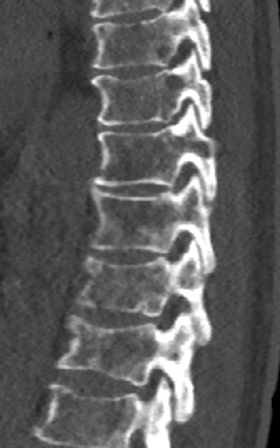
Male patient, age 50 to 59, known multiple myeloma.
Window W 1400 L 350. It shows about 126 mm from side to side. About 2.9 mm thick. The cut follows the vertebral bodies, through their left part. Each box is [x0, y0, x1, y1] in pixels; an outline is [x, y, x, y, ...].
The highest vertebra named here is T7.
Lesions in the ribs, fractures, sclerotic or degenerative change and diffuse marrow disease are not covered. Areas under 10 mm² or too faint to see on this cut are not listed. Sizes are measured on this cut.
Sagittal CT reformat of the spine, standard (polyenergetic) image; non-contrast, dual-layer spectral CT.
Levels shown: T7 to L2.
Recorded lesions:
- Lytic lesion, 0.4 x 0.3 cm, at [102, 2, 109, 10].
- Lytic lesion, 2.1 x 1.4 cm, outline [135, 24, 140, 24, 142, 27, 141, 33, 146, 38, 146, 43, 137, 44, 136, 46, 138, 49, 136, 51, 125, 52, 127, 55, 133, 57, 126, 57, 124, 61, 113, 62, 109, 56, 105, 54, 107, 43, 109, 42, 114, 45, 117, 38, 116, 33, 121, 32, 120, 28, 130, 27].
- Lytic lesion, 1.4 x 1.1 cm, seen as 3 separate areas, of which the first was measured, outline [119, 83, 133, 88, 134, 91, 138, 93, 133, 100, 133, 107, 125, 114, 122, 114, 117, 107, 115, 103, 115, 94, 112, 90, 112, 88], outline [171, 76, 178, 77, 182, 81, 182, 85, 173, 91, 174, 102, 172, 104, 162, 103, 162, 93, 160, 90, 168, 88, 166, 79] and [139, 107, 157, 119].
- Lytic lesion, 3.2 x 1.8 cm, seen as 2 separate areas, of which the first was measured, outline [148, 137, 160, 138, 166, 151, 174, 154, 167, 168, 156, 169, 150, 176, 135, 180, 107, 178, 107, 168, 119, 162, 116, 145, 123, 145, 129, 149, 138, 138] and [105, 137, 123, 141].
- Lytic lesion, 3.0 x 1.7 cm, outline [108, 198, 118, 201, 147, 201, 149, 209, 162, 209, 167, 206, 168, 214, 163, 218, 162, 224, 139, 225, 131, 236, 125, 236, 122, 227, 117, 225, 119, 220, 105, 208, 103, 202].
- Lytic lesion, 2.7 x 1.6 cm, outline [104, 265, 112, 269, 114, 273, 121, 272, 124, 269, 141, 269, 143, 270, 142, 272, 145, 278, 139, 280, 131, 276, 129, 279, 134, 284, 133, 288, 127, 288, 127, 282, 117, 279, 113, 279, 110, 282, 112, 286, 106, 287, 105, 289, 97, 288, 95, 296, 97, 298, 105, 299, 101, 306, 97, 306, 88, 294, 94, 284, 93, 279, 102, 274].
- Lytic lesion, 2.3 x 1.4 cm, outline [117, 332, 135, 333, 134, 340, 136, 342, 150, 341, 152, 352, 148, 356, 142, 356, 140, 352, 143, 350, 143, 346, 139, 344, 138, 352, 133, 352, 131, 356, 123, 358, 122, 361, 104, 362, 102, 359, 102, 350, 109, 347, 111, 344, 111, 335].
- Lytic lesion, 2.1 x 1.0 cm, seen as 2 separate areas, of which the first was measured, outline [61, 396, 70, 396, 78, 399, 79, 405, 70, 410, 72, 415, 66, 427, 61, 430, 66, 434, 66, 438, 64, 440, 56, 440, 46, 432, 46, 429, 53, 421, 65, 414, 58, 409] and outline [120, 400, 123, 400, 125, 405, 121, 408, 123, 417, 118, 426, 109, 435, 103, 432, 100, 433, 105, 429, 105, 425, 99, 423, 99, 419, 103, 415, 103, 407, 107, 403, 106, 401, 118, 404].